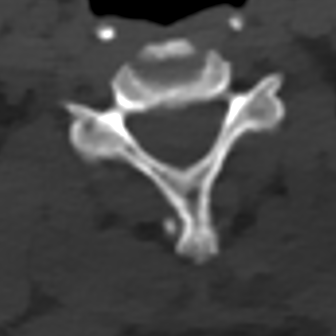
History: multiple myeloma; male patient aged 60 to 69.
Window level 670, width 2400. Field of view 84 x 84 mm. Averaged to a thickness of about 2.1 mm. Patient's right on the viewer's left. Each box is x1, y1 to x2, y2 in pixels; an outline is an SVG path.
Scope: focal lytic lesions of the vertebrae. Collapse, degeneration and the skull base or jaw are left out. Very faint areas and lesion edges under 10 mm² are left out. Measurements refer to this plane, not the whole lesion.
Axial CT of the spine, zoomed in, virtual monoenergetic reconstruction at 40 keV; unenhanced low-dose dual-energy scan.
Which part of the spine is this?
The slice lies in the cervical spine.
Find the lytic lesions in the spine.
No lytic lesion was outlined on this cut.